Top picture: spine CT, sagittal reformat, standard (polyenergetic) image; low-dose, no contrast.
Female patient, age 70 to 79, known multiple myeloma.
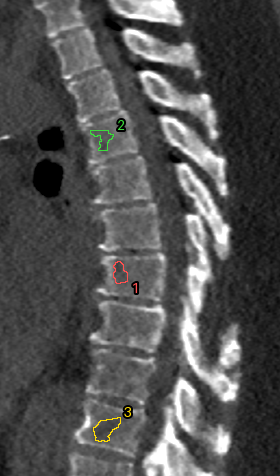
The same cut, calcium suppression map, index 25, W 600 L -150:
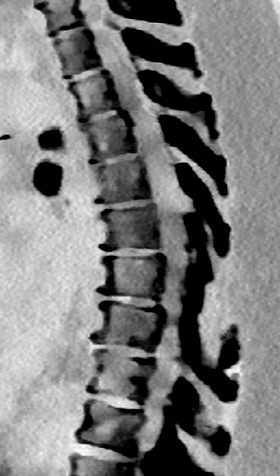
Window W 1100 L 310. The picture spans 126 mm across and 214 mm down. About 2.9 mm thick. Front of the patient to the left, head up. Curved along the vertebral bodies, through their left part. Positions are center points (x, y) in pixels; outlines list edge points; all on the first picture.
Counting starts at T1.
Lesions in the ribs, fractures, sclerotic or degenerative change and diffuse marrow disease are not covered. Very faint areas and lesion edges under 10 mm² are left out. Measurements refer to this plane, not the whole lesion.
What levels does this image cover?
Vertebrae in view: T1 to T11.
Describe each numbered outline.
1. Osteolytic lesion, 9 by 6 mm, at center (120, 272).
2. Osteolytic lesion, 11 by 8 mm, at center (101, 140).
3. Osteolytic lesion, 14 by 8 mm, at center (106, 429).